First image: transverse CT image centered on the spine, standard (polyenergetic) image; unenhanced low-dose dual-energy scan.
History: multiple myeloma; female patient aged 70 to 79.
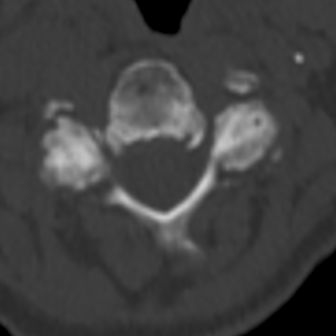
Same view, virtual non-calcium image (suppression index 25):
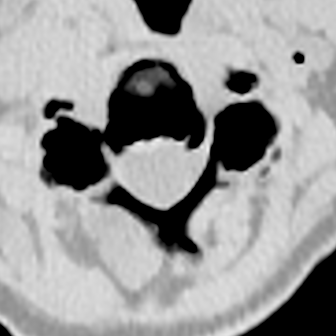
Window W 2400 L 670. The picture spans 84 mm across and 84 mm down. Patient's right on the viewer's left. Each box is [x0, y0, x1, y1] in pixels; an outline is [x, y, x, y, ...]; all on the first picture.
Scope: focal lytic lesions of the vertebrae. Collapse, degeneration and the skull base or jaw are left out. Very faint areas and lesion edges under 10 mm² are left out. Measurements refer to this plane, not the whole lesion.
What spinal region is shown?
Cervical spine.
Levels in the slice: C3 and C4.
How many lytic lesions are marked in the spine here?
No lytic lesion was outlined on this cut.